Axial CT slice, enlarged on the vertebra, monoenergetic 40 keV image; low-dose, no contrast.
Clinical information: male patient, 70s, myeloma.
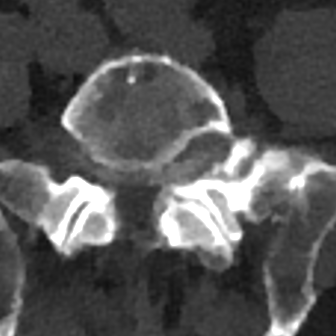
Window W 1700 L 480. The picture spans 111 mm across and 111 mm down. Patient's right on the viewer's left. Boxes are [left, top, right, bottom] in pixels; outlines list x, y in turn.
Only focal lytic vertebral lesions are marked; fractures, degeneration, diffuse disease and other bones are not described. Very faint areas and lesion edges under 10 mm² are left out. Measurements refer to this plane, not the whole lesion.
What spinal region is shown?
Lumbar spine.
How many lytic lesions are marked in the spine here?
Two osteolytic lesions.
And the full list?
- 6 mm osteolytic lesion, at [143, 65, 155, 81].
- 10 mm osteolytic lesion, outline [204, 101, 208, 101, 217, 113, 198, 125, 189, 111, 189, 105].